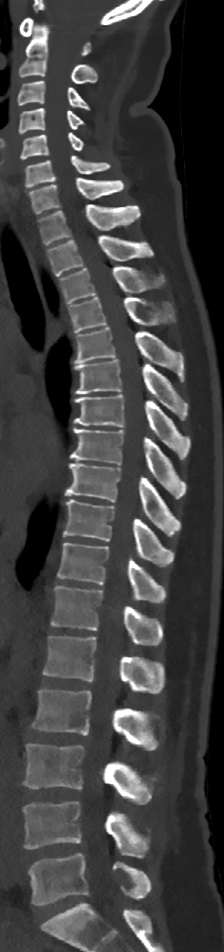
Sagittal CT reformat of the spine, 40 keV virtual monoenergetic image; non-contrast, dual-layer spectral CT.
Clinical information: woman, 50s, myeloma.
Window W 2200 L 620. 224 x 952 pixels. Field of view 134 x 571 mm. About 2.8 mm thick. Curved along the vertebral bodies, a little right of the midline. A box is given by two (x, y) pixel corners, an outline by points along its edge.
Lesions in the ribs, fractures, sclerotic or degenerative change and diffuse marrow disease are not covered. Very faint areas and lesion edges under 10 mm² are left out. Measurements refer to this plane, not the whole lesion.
Vertebrae in view: C1 to L5.
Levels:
C1: (20, 18)-(88, 55)
C2: (18, 26)-(97, 83)
C3: (17, 80)-(88, 109)
C4: (18, 108)-(83, 132)
C5: (20, 132)-(83, 159)
C6: (26, 155)-(109, 187)
C7: (29, 178)-(123, 213)
T1: (38, 204)-(140, 244)
T2: (48, 236)-(152, 275)
T3: (60, 267)-(160, 303)
T4: (69, 298)-(172, 332)
T5: (76, 328)-(183, 380)
T6: (76, 359)-(187, 416)
T7: (75, 394)-(189, 458)
T8: (71, 429)-(185, 498)
T9: (66, 464)-(180, 535)
T10: (63, 500)-(174, 566)
T11: (57, 543)-(165, 602)
T12: (51, 587)-(163, 645)
L1: (43, 637)-(163, 692)
L2: (32, 690)-(157, 750)
L3: (23, 745)-(151, 803)
L4: (23, 802)-(148, 857)
L5: (29, 853)-(149, 904)
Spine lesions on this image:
[{"label": "focal lytic lesion", "size": "12 by 8 mm", "location": "(136, 304)-(149, 320)"},
{"label": "focal lytic lesion", "size": "13 by 9 mm", "location": "(69, 712)-(85, 727)"},
{"label": "focal lytic lesion", "size": "8 by 7 mm", "location": "(72, 877)-(83, 889)"}]